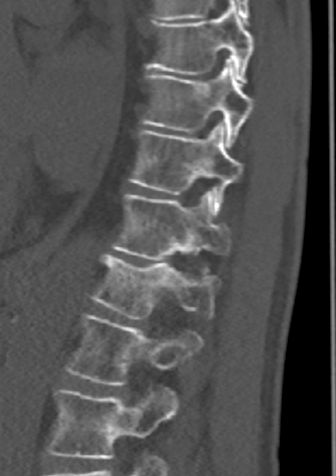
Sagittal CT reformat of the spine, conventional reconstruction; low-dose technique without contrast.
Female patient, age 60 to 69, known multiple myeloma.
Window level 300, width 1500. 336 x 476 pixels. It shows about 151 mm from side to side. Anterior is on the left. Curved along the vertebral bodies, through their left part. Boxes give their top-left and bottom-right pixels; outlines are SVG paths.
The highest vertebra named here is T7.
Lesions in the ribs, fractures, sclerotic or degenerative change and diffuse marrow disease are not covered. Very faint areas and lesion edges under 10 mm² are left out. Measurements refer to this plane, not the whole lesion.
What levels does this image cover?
The image shows T7 to L3.
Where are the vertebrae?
T7: x1=154 y1=0 x2=248 y2=19; T8: x1=146 y1=6 x2=253 y2=81; T9: x1=143 y1=60 x2=253 y2=146; T10: x1=129 y1=124 x2=242 y2=213; T11: x1=113 y1=191 x2=229 y2=259; T12: x1=91 y1=255 x2=218 y2=318; L1: x1=65 y1=314 x2=202 y2=385; L2: x1=47 y1=388 x2=179 y2=458; L3: x1=56 y1=454 x2=167 y2=475
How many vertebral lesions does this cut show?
Three osteolytic lesions.
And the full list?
21 x 12 mm osteolytic lesion, outline M179 144H183L184 155L180 156L177 153L171 161L173 163H183V166L182 168L169 169L166 173L172 178L174 183L181 185L165 187V184L159 182L156 176L160 174V170L156 164L160 160L168 159L169 154Z.
7 x 5 mm osteolytic lesion, at x1=100 y1=366 x2=114 y2=378.
10 x 7 mm osteolytic lesion, at x1=106 y1=341 x2=121 y2=362.